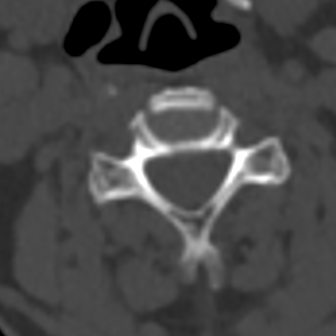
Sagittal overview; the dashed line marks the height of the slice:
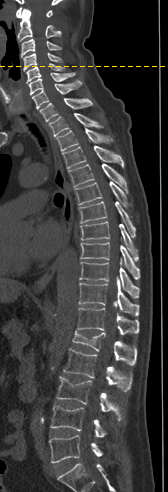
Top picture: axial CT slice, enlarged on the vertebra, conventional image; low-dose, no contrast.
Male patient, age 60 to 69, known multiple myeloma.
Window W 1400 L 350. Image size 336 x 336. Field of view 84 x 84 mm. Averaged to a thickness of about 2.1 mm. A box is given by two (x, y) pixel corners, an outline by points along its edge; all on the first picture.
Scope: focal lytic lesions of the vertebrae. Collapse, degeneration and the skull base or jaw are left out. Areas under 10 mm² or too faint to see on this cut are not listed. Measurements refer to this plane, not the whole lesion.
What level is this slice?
Levels in the slice: C4 and C5.
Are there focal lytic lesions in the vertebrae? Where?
No focal lytic lesion is marked on this image.